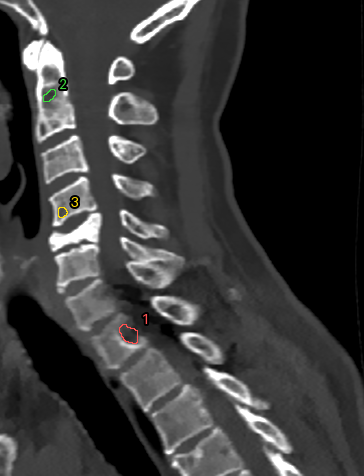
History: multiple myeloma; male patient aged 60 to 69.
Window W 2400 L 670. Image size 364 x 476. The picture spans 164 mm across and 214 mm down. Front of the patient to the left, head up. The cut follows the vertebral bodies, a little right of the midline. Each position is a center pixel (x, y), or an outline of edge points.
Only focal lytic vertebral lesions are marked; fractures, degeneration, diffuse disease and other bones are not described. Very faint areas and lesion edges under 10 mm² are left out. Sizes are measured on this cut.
Sagittal reconstruction of a spine CT, 40 keV virtual monoenergetic image; low-dose, no contrast.
Vertebrae in view: C1 to T5.
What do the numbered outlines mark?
1. Focal osteolytic lesion, 10 mm, at center (128, 333).
2. Focal osteolytic lesion, 6 mm, at center (49, 95).
3. Focal osteolytic lesion, 4 mm, at center (62, 212).